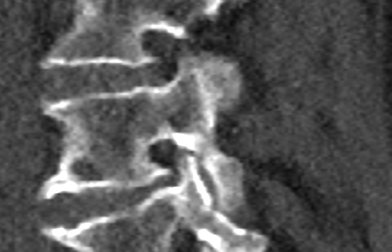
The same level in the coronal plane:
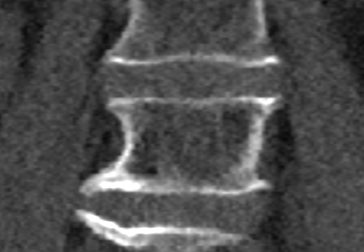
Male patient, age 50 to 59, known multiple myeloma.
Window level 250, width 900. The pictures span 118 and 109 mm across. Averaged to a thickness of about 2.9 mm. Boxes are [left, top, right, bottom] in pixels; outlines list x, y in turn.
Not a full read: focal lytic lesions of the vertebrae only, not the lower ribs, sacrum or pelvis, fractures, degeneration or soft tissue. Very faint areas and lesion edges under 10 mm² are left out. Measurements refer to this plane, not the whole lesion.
Sagittal and coronal CT close-ups of one vertebra, conventional image; low-dose technique without contrast.
The pictures show the lumbar spine.
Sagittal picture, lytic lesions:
| Finding | Size | Location |
|---|---|---|
| focal osteolytic lesion | 6 by 4 mm | [168, 4, 188, 18] |
| focal osteolytic lesion | 10 by 6 mm | outline [77, 161, 90, 163, 100, 169, 101, 179, 80, 179, 73, 169] |
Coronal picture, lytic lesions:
| Finding | Size | Location |
|---|---|---|
| focal osteolytic lesion | 16 by 10 mm, attenuation near 0 HU | outline [233, 110, 243, 110, 248, 122, 248, 134, 235, 161, 224, 155, 215, 155, 210, 148, 214, 138, 227, 136, 222, 130, 223, 113] |